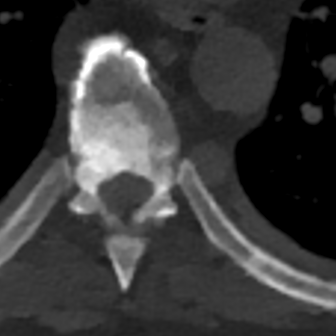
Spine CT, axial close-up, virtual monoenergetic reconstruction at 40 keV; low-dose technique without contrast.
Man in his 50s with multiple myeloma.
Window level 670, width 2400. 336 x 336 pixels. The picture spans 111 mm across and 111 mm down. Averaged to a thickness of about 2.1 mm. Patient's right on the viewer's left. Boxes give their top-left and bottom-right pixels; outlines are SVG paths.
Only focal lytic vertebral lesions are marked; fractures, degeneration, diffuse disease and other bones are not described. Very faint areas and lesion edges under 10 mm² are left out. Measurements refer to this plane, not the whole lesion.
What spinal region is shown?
Thoracic spine.
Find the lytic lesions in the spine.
Focal lytic lesion, 16 x 6 mm, at x1=95 y1=85 x2=141 y2=103.